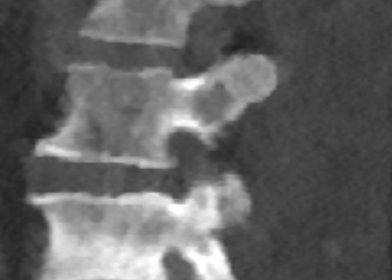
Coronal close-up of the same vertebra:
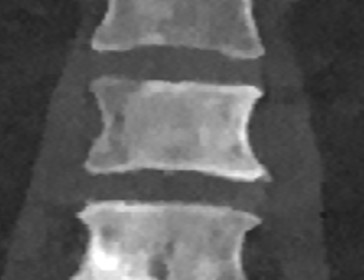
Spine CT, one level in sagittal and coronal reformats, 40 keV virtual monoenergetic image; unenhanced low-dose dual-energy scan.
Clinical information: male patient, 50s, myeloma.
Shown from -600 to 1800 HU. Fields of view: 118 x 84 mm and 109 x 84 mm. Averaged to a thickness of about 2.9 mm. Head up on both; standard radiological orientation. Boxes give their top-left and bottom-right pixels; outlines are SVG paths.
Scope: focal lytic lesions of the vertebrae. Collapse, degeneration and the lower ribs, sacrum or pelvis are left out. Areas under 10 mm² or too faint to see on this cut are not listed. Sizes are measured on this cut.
Lumbar spine.
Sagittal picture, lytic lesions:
Focal osteolytic lesion, 11 mm, at x1=88 y1=115 x2=103 y2=149.
Focal osteolytic lesion, 7 mm, at x1=120 y1=104 x2=142 y2=118.
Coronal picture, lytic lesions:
- Focal osteolytic lesion, 5 mm, at x1=112 y1=111 x2=124 y2=125.
- Focal osteolytic lesion, partly visible, at x1=153 y1=258 x2=169 y2=279.
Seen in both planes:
Sagittal x1=120 y1=104 x2=142 y2=118 matches coronal x1=112 y1=111 x2=124 y2=125; AP 7 mm, transverse 4 mm, craniocaudal 4 mm.